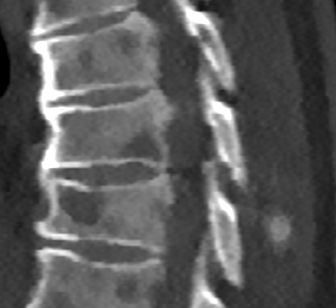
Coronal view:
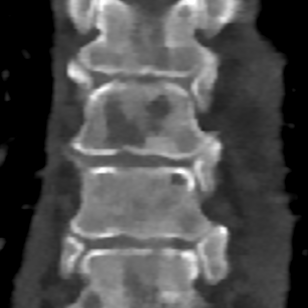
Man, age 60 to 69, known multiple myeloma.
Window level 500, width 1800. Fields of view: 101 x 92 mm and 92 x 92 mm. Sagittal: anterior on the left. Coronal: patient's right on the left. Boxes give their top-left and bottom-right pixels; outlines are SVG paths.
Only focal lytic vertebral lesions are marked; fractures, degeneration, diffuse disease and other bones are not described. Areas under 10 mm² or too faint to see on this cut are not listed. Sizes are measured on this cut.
Spine CT, one level in sagittal and coronal reformats, 40 keV virtual monoenergetic image; low-dose technique without contrast.
The pictures show the thoracic spine.
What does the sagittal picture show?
Focal osteolytic lesion, partly visible, at x1=46 y1=0 x2=70 y2=15. 6 x 4 mm focal osteolytic lesion, at x1=78 y1=49 x2=93 y2=69. Focal osteolytic lesion, 9 x 6 mm, at x1=114 y1=30 x2=139 y2=53. Focal osteolytic lesion, 13 x 8 mm, at x1=121 y1=132 x2=162 y2=161. Focal osteolytic lesion, 14 x 11 mm, at x1=59 y1=188 x2=101 y2=227. Focal osteolytic lesion, partly visible, at x1=46 y1=290 x2=74 y2=307. Focal osteolytic lesion, 9 x 6 mm, at x1=116 y1=275 x2=136 y2=302.
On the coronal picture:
Focal osteolytic lesion, 16 x 11 mm, at x1=106 y1=101 x2=144 y2=148. Focal osteolytic lesion, 11 x 7 mm, at x1=146 y1=95 x2=170 y2=130. Partly visible focal osteolytic lesion, at x1=84 y1=295 x2=102 y2=307.
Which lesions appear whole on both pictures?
The lesion at x1=121 y1=132 x2=162 y2=161 (sagittal) is the one at x1=106 y1=101 x2=144 y2=148 (coronal): 12 mm front to back, 12 mm side to side, 14 mm tall.